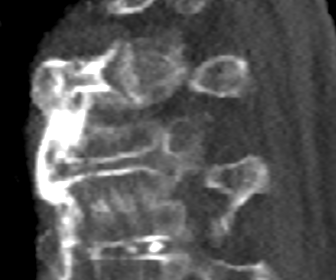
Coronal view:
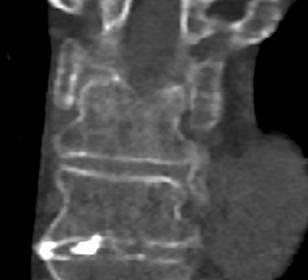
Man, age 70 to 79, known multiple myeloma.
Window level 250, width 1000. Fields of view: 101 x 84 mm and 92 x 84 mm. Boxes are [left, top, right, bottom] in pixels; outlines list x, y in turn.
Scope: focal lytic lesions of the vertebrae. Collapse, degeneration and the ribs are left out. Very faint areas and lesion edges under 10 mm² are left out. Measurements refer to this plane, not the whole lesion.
Spine CT, one level in sagittal and coronal reformats, standard (polyenergetic) image; low-dose, no contrast.
The pictures show the thoracic spine.
Centered on T7. Also in view: T6, T8 and T9.
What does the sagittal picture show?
[{"label": "lytic lesion", "size": "7 x 6 mm", "location": "[127, 128, 148, 148]"},
{"label": "lytic lesion", "size": "partly shown", "location": "[71, 262, 122, 279]"}]
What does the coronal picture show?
[{"label": "lytic lesion", "size": "6 x 5 mm", "location": "[60, 128, 79, 145]"}]
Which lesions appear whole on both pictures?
Sagittal [127, 128, 148, 148] matches coronal [60, 128, 79, 145].